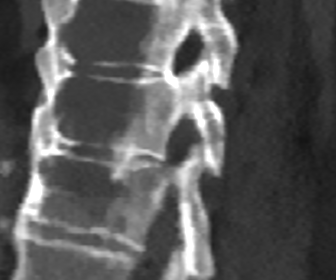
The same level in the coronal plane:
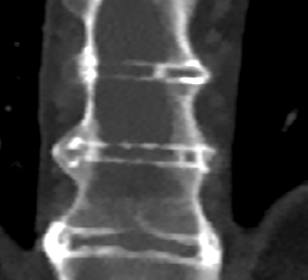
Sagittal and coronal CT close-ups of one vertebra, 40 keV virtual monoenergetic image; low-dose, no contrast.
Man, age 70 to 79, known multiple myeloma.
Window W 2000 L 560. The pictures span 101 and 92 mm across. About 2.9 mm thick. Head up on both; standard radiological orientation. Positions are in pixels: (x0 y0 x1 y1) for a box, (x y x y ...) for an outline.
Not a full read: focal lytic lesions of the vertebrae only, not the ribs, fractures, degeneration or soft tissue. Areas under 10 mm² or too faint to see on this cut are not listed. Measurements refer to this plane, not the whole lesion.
The pictures show the thoracic spine.
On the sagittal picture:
Lytic lesion, partly visible, outline (79 0 130 1 150 7 149 30 138 44 144 60 75 58 61 38 61 27 77 12). 26 x 20 mm lytic lesion, outline (73 77 126 83 132 87 122 134 108 142 84 142 58 129 61 117 55 113 55 98). Lytic lesion, 24 x 15 mm, outline (58 157 93 162 106 168 109 179 119 185 118 196 106 204 106 212 101 220 92 219 87 212 91 206 101 204 98 198 79 196 59 184 46 182 42 170 52 166).
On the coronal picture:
Partly visible lytic lesion, outline (101 0 152 0 154 5 161 6 161 23 172 39 165 60 101 58 95 41 95 19). 28 x 20 mm lytic lesion, outline (105 78 165 85 172 107 168 142 111 143 101 139 101 126 95 117 95 87). 29 x 12 mm lytic lesion, outline (98 162 149 164 161 168 168 179 177 180 182 190 178 194 151 194 139 200 132 196 88 198 85 193 97 178 95 165). Partly visible lytic lesion, outline (85 258 102 260 102 264 114 274 105 279 75 279 79 264).
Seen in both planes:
The lesion at (55 77 132 142) (sagittal) is the one at (95 78 172 143) (coronal): 23 mm front to back, 23 mm side to side, 20 mm tall.
The lesion at (42 157 120 220) (sagittal) is the one at (85 162 182 200) (coronal): 24 mm front to back, 29 mm side to side, 19 mm tall.